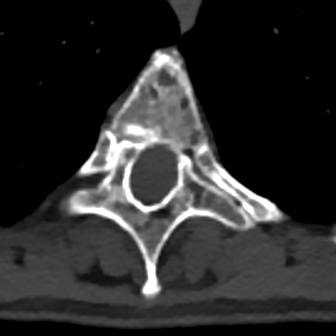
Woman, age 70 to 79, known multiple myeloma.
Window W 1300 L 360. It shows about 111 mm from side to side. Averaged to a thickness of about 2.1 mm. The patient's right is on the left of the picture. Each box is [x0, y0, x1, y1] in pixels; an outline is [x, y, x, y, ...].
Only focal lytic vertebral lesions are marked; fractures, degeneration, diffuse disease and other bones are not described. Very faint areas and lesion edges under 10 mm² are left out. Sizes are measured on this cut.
Axial CT of the spine, zoomed in, 40 keV virtual monoenergetic image; non-contrast, dual-layer spectral CT.
The slice lies in the thoracic spine.
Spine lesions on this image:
| Label | Size on this cut | Position |
|---|---|---|
| osteolytic lesion | 6 x 4 mm | [158, 71, 174, 85] |